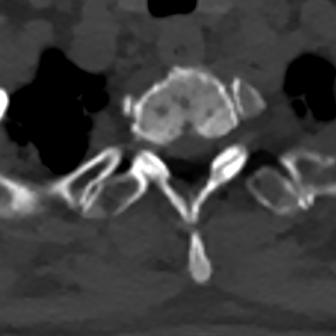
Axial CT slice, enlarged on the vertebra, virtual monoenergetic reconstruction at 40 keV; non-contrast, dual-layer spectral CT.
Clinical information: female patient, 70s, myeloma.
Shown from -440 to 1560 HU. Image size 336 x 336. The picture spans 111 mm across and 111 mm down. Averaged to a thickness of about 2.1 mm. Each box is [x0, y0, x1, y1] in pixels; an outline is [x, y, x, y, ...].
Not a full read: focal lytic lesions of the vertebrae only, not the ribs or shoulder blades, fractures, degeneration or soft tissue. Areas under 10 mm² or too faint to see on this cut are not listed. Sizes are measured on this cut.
Region: thoracic spine.
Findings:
Lytic lesion, 4 x 3 mm, at [155, 106, 167, 116]. Lytic lesion, 6 x 4 mm, at [172, 94, 188, 107].
Total: two lytic lesions. Largest: 6 x 4 mm.